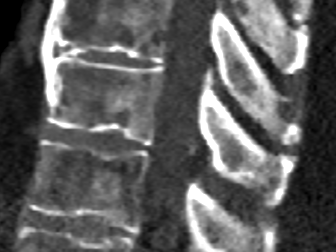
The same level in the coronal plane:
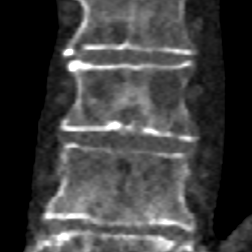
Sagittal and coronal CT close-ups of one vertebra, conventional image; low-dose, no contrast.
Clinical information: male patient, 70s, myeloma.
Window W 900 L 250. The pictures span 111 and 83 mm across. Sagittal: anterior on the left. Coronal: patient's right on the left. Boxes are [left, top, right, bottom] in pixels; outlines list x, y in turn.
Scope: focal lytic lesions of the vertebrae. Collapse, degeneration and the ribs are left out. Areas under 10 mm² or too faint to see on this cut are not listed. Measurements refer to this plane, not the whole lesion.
The pictures show the thoracic spine.
The pictures are centered on T10. Also in view: T8, T9, T11 and T12.
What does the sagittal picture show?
Partly shown focal osteolytic lesion, at [65, 0, 98, 38].
6 x 4 mm focal osteolytic lesion, at [119, 28, 132, 44].
5 x 4 mm focal osteolytic lesion, at [115, 111, 129, 126].
9 x 4 mm focal osteolytic lesion, at [56, 152, 71, 177].
8 x 4 mm focal osteolytic lesion, at [104, 160, 126, 174].
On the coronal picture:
7 x 5 mm focal osteolytic lesion, in 2 parts (size of the first), [111, 22, 125, 43] and [93, 28, 103, 38].
8 x 6 mm focal osteolytic lesion, at [90, 81, 110, 101].
6 x 5 mm focal osteolytic lesion, at [120, 108, 136, 123].
14 x 11 mm focal osteolytic lesion, at [149, 71, 184, 112].
6 x 4 mm focal osteolytic lesion, at [117, 159, 131, 174].
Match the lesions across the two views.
Sagittal [115, 111, 129, 126] matches coronal [120, 108, 136, 123]; AP 5 mm, transverse 5 mm, craniocaudal 5 mm.
Sagittal [104, 160, 126, 174] matches coronal [117, 159, 131, 174]; AP 7 mm, transverse 5 mm, craniocaudal 5 mm.